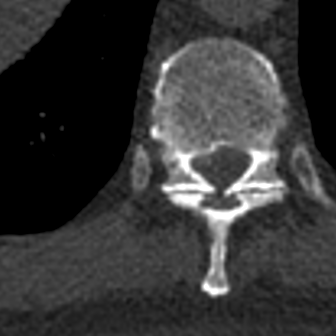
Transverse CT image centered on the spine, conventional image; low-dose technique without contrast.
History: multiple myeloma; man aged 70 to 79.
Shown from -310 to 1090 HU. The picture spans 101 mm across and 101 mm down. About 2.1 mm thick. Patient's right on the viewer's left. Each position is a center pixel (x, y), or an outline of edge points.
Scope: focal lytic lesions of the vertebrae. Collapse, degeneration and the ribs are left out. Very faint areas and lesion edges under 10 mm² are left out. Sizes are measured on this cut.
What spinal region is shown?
Region: thoracic spine.
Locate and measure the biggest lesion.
No focal lytic lesion is marked on this image.